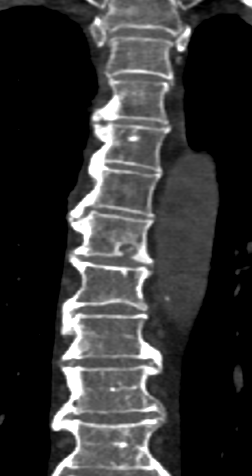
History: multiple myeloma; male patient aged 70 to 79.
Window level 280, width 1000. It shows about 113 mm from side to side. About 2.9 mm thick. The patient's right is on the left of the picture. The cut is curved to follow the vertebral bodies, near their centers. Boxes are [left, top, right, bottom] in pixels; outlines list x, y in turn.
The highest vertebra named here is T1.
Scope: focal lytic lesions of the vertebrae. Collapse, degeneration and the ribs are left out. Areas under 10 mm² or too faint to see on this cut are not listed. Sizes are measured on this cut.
Coronal reconstruction of a spine CT, conventional image; unenhanced low-dose dual-energy scan.
Vertebrae in view: T1 to T10.
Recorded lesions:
| Finding | Size | Location |
|---|---|---|
| focal osteolytic lesion | partly visible | [156, 0, 171, 10] |
| focal osteolytic lesion | 6 by 4 mm | [164, 19, 177, 28] |